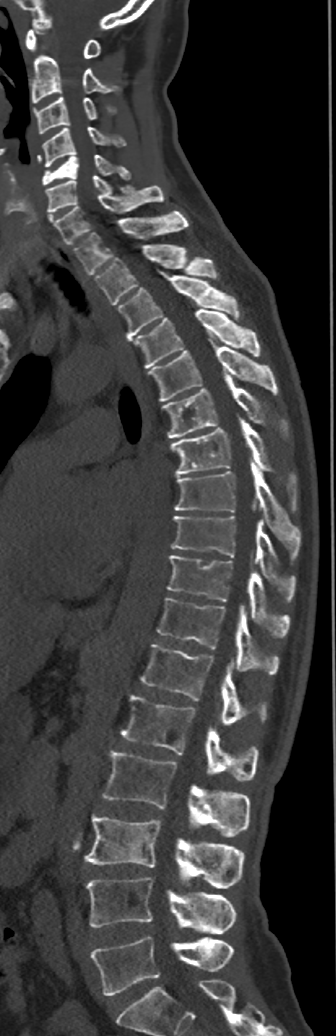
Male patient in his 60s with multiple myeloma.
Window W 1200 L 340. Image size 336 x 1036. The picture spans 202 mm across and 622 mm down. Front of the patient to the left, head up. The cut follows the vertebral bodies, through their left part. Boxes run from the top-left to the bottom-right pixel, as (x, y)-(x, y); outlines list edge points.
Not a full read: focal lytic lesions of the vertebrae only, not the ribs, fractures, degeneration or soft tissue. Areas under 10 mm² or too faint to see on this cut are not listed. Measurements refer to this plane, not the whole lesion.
Sagittal reconstruction of a spine CT, conventional image; non-contrast, dual-layer spectral CT.
Vertebrae in view: C1 to L5.
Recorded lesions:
Focal lytic lesion, 6 by 5 mm, at (52, 107)-(59, 116). 6 by 2 mm focal lytic lesion, at (48, 145)-(51, 154). Focal lytic lesion, 6 by 4 mm, at (55, 137)-(62, 144). Focal lytic lesion, 9 by 7 mm, at (182, 408)-(194, 419). Focal lytic lesion, 5 by 3 mm, at (213, 442)-(217, 449). Focal lytic lesion, 6 by 4 mm, at (158, 653)-(164, 660). Focal lytic lesion, 6 by 5 mm, at (136, 720)-(145, 727). 10 by 7 mm focal lytic lesion, at (166, 729)-(177, 744). Focal lytic lesion, 6 by 5 mm, at (226, 869)-(233, 877). Focal lytic lesion, 10 by 7 mm, at (127, 892)-(139, 907).
Total: ten focal lytic lesions.